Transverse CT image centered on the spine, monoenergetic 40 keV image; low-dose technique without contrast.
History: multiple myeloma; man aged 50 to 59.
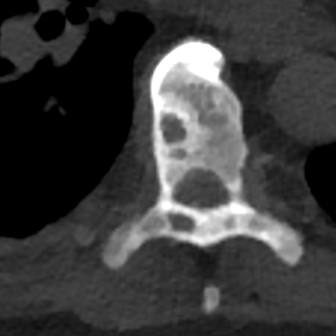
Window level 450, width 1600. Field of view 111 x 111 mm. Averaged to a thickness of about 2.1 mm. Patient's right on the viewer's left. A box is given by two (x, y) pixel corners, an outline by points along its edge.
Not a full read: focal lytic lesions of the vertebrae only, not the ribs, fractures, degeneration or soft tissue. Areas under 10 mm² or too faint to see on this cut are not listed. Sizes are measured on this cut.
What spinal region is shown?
Region: thoracic spine.
Vertebra: (104, 42)-(301, 266).
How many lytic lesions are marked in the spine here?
Three lytic lesions.
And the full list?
- Lytic lesion, 10 x 8 mm, at (161, 114)-(185, 142).
- Lytic lesion, 6 x 3 mm, at (169, 149)-(185, 159).
- Lytic lesion, 9 x 5 mm, at (170, 214)-(194, 230).